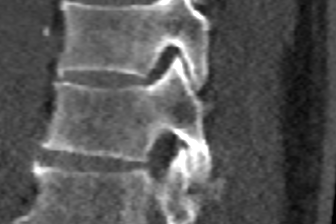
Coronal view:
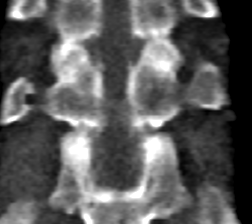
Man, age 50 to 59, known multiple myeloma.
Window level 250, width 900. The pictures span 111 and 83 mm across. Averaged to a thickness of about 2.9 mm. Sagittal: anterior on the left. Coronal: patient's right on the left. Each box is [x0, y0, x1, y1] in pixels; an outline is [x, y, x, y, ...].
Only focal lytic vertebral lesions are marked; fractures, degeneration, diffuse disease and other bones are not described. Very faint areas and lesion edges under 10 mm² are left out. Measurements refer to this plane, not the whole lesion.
Spine CT, one level in sagittal and coronal reformats, standard (polyenergetic) image; unenhanced low-dose dual-energy scan.
Region: thoracic spine.
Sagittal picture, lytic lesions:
Osteolytic lesion, 7 x 5 mm, at [173, 103, 193, 117].
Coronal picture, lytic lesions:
- Osteolytic lesion, 4 x 3 mm, at [155, 5, 163, 16].
- Osteolytic lesion, 7 x 5 mm, at [149, 90, 169, 104].
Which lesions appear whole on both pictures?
The lesion at [173, 103, 193, 117] (sagittal) is the one at [149, 90, 169, 104] (coronal): 7 mm front to back, 7 mm side to side, 5 mm tall.